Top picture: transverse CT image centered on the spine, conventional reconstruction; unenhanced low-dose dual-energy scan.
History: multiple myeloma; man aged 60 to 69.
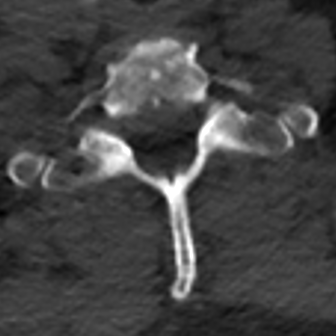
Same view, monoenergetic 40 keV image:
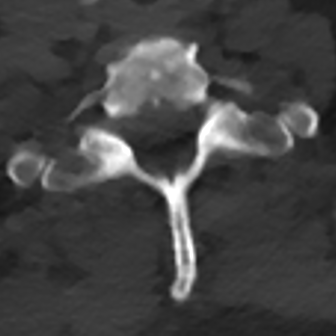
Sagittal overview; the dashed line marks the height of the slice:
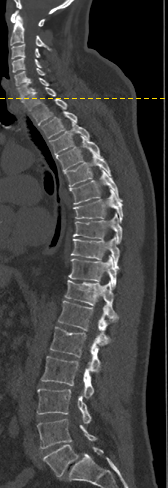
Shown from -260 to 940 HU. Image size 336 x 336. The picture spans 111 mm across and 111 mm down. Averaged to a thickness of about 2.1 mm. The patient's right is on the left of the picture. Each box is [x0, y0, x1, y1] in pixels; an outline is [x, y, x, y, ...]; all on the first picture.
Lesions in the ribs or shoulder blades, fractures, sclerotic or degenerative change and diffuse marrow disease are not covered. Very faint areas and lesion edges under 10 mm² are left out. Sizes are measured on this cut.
The slice cuts parts of C6, C7 and T1.
Lesions:
No lytic lesion is recorded on this cut.